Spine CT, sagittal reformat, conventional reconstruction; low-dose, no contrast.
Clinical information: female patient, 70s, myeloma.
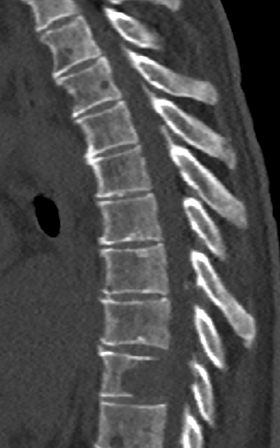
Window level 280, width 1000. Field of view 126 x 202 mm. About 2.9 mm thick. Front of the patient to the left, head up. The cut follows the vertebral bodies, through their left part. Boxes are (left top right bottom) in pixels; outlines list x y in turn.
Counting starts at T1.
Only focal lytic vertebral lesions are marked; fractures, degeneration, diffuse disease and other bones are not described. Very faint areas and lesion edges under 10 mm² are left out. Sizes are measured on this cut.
Levels shown: T1 to T10.
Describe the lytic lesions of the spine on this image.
| Label | Size on this cut | Position |
|---|---|---|
| lytic lesion | 10 x 6 mm | (58 48 72 68) |
| lytic lesion | 7 x 5 mm | (75 91 89 101) |
| lytic lesion | 7 x 5 mm | (104 162 115 176) |
| lytic lesion | 31 x 16 mm | outline (165 355 178 355 184 360 174 378 152 383 144 395 134 395 121 388 121 374 132 366 134 361 150 361) |
| lytic lesion | partly visible | (110 434 122 447) |